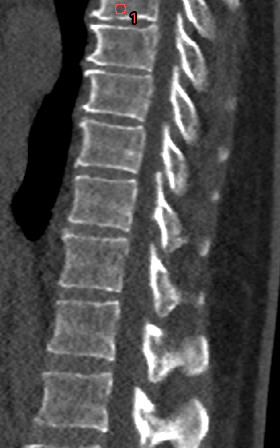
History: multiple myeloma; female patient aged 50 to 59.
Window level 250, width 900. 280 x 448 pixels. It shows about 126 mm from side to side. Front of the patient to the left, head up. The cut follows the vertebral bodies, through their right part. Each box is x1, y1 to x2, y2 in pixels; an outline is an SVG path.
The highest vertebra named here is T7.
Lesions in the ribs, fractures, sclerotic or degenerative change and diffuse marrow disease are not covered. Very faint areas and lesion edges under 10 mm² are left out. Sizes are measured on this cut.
Spine CT, sagittal reformat, conventional image; low-dose, no contrast.
Vertebrae in view: T7 to L2.
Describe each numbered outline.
1. Focal osteolytic lesion, 4 mm, at x1=116 y1=5 x2=124 y2=12.